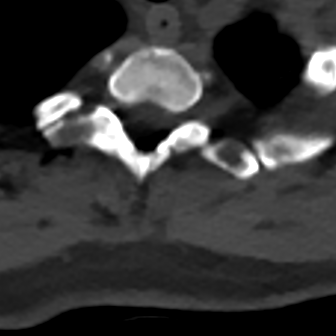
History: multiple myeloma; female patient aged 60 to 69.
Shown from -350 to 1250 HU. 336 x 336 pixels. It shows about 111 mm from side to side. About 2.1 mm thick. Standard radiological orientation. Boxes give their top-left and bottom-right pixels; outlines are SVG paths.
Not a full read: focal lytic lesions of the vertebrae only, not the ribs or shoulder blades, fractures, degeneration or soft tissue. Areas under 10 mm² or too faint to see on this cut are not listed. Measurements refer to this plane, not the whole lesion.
Transverse CT image centered on the spine, 40 keV virtual monoenergetic image; low-dose, no contrast.
Thoracic spine.
The slice cuts parts of T1 and T2.
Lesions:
No focal lytic lesion is marked on this image.